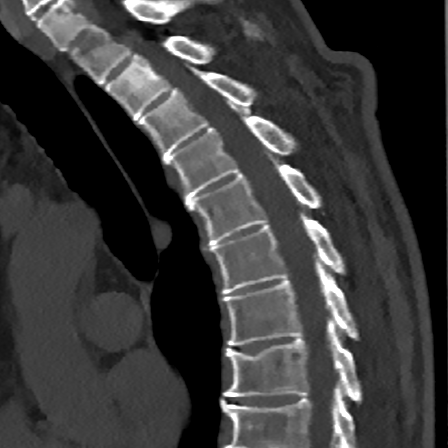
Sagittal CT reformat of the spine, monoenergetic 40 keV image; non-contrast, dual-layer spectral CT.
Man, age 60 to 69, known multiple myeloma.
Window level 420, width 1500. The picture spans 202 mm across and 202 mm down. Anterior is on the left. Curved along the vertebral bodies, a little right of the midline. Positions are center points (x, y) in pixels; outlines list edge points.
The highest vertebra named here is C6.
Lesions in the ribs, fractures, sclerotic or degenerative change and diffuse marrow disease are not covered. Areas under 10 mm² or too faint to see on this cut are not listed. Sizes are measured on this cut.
The image shows C6 to T9.
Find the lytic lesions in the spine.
Focal lytic lesion, 11 x 6 mm, at center (91, 45).
Focal lytic lesion, 8 x 3 mm, at center (239, 310).
Focal lytic lesion, 12 x 5 mm, at center (248, 374).
Focal lytic lesion, 8 x 5 mm, at center (280, 365).